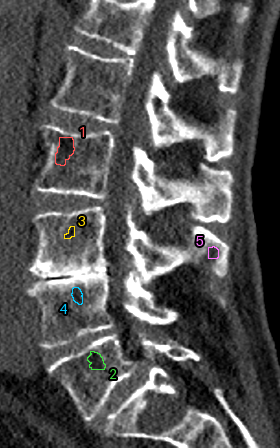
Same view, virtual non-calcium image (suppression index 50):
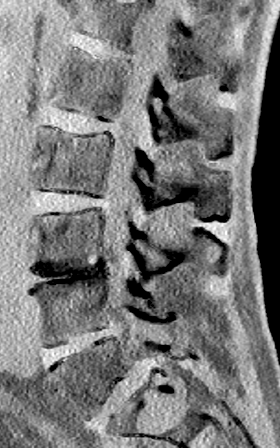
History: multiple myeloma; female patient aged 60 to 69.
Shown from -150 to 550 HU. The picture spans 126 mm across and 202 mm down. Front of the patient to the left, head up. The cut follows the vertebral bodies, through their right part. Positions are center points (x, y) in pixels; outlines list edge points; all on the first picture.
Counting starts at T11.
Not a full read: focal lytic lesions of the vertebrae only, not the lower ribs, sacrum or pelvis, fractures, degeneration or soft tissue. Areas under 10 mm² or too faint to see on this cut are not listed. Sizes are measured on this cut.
First image: sagittal reconstruction of a spine CT, conventional image; low-dose, no contrast.
The image shows T11 to L5.
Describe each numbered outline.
1. Focal lytic lesion, 13 x 7 mm, at center (64, 151).
2. Focal lytic lesion, 9 x 6 mm, at center (96, 360).
3. Focal lytic lesion, 6 x 3 mm, at center (69, 232).
4. Focal lytic lesion, 8 x 4 mm, at center (76, 295).
5. Focal lytic lesion, 5 x 4 mm, at center (213, 252).